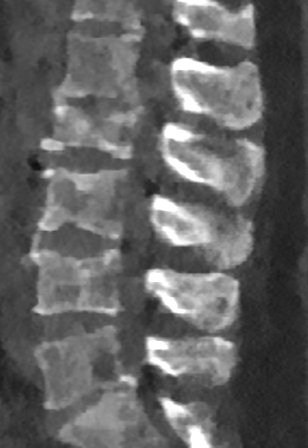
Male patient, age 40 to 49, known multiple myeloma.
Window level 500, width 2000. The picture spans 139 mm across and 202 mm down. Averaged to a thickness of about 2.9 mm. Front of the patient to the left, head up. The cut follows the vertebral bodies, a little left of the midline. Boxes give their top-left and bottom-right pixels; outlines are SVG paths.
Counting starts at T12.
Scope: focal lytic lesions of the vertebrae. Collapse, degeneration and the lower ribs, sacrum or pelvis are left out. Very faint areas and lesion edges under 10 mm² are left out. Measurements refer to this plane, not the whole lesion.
Spine CT, sagittal reformat, monoenergetic 40 keV image; low-dose technique without contrast.
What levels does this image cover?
Levels shown: T12 to L5.
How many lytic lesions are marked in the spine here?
Four focal osteolytic lesions.
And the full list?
Focal osteolytic lesion, 1.6 x 1.0 cm, outline M67 191H73L76 197L91 195L85 201L87 206L73 214L72 210L62 204L65 201L62 198L56 197L57 193H65Z.
Focal osteolytic lesion, 1.2 x 0.6 cm, at x1=56 y1=286 x2=79 y2=300.
Focal osteolytic lesion, 0.8 x 0.7 cm, at x1=45 y1=348 x2=59 y2=364.
Focal osteolytic lesion, 1.6 x 1.1 cm, at x1=91 y1=348 x2=116 y2=381.